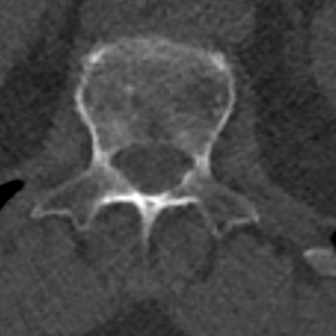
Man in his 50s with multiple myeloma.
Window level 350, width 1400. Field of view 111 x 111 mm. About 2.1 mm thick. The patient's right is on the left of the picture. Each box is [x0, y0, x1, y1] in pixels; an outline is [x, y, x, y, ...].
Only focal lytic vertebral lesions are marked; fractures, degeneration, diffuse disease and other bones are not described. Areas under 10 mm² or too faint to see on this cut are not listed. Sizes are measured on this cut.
Transverse CT image centered on the spine, standard (polyenergetic) image; low-dose, no contrast.
The slice lies in the lumbar spine.
The vertebra's cross-section is at [33, 37, 257, 237].
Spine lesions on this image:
Lytic lesion, 12 x 10 mm, at [190, 76, 219, 107]; mean about 0 HU.
Summary: one lytic lesion.